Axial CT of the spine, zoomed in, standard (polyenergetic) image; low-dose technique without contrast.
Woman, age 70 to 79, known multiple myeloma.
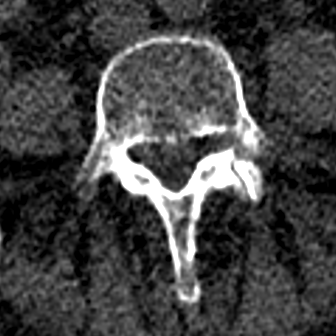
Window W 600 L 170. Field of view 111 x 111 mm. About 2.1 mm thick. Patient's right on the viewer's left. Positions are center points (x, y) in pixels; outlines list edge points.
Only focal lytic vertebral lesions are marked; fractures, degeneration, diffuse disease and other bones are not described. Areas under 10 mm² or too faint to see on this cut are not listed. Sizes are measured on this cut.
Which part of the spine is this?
The slice lies in the lumbar spine.
Levels in the slice: L4 and L5.
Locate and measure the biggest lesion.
- Focal lytic lesion, 8 x 2 mm, at center (111, 107).